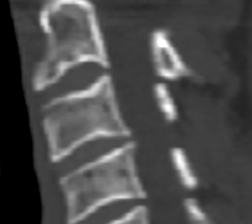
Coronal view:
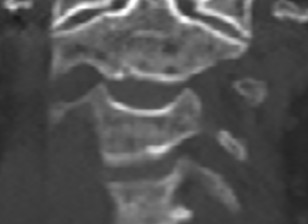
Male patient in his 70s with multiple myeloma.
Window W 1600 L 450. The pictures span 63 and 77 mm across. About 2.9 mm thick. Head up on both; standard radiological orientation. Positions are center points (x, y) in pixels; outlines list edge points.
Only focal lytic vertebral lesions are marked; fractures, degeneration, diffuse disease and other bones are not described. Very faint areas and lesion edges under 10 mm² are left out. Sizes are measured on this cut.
Spine CT, one level in sagittal and coronal reformats, standard (polyenergetic) image; unenhanced low-dose dual-energy scan.
The pictures show the cervical spine.
The pictures are centered on C3. Also in view: C1, C2, C4 and C5.
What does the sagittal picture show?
No lytic lesion was outlined on this cut.
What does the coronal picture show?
No lytic lesion is recorded on this cut.